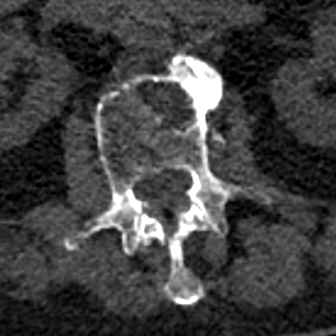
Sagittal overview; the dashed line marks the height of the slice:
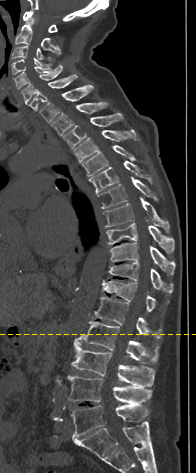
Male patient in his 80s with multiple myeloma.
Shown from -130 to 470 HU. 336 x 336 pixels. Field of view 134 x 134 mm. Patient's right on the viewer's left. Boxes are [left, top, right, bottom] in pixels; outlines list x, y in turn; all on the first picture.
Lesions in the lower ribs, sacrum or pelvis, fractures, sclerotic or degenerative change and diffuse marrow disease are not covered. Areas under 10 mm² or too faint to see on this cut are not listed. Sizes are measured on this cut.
First image: axial CT slice, enlarged on the vertebra, conventional image; unenhanced low-dose dual-energy scan.
The slice cuts parts of L1 and L2.
L2 lies at [64, 55, 270, 253].
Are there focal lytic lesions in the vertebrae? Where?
Focal lytic lesion, 1.1 x 0.6 cm, at [108, 153, 128, 176]; mean about 0 HU. 2.5 x 1.6 cm focal lytic lesion, outline [143, 82, 177, 85, 185, 93, 187, 106, 192, 110, 190, 118, 184, 120, 179, 127, 162, 127, 164, 115, 154, 112, 137, 92, 138, 86]; mean about 0 HU.
Total: two focal lytic lesions. Largest: 2.5 x 1.6 cm.